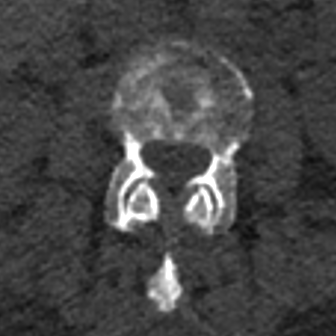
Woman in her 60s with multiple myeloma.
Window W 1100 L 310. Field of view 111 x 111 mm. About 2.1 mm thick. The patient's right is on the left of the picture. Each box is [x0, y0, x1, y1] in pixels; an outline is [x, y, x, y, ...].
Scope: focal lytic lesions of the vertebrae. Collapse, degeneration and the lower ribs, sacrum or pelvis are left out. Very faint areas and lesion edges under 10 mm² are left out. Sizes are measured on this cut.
Axial CT of the spine, zoomed in, standard (polyenergetic) image; low-dose technique without contrast.
Region: lumbar spine.
The slice cuts parts of L2 and L3.
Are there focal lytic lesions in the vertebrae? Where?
| Label | Size on this cut | Position |
|---|---|---|
| lytic lesion | 21 x 9 mm | in 2 parts (size of the first), outline [208, 54, 232, 72, 233, 82, 238, 87, 237, 94, 241, 96, 240, 101, 224, 97, 228, 92, 226, 89, 223, 89, 221, 94, 213, 90, 210, 84, 212, 76, 210, 70, 195, 63, 196, 57, 205, 59] and [222, 113, 235, 124] |